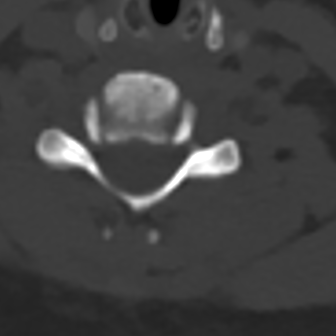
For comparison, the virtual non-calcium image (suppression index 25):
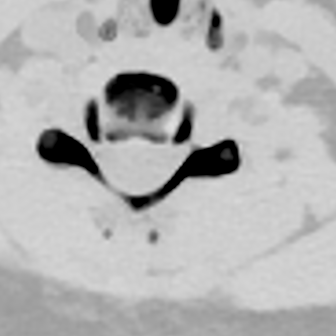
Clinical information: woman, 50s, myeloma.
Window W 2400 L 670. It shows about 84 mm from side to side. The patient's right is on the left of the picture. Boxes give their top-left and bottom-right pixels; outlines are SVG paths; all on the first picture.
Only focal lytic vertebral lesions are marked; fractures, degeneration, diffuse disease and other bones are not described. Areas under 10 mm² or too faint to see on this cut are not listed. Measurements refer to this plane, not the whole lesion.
Top picture: axial CT of the spine, zoomed in, 40 keV virtual monoenergetic image; unenhanced low-dose dual-energy scan.
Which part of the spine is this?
Region: cervical spine.
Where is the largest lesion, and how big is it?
No focal lytic lesion is marked on this image.